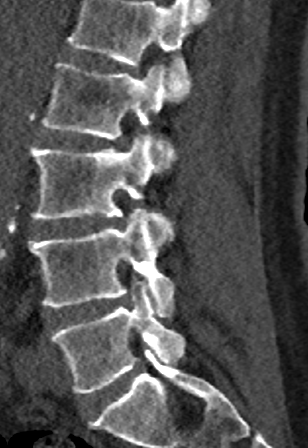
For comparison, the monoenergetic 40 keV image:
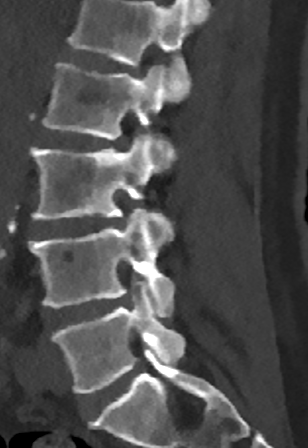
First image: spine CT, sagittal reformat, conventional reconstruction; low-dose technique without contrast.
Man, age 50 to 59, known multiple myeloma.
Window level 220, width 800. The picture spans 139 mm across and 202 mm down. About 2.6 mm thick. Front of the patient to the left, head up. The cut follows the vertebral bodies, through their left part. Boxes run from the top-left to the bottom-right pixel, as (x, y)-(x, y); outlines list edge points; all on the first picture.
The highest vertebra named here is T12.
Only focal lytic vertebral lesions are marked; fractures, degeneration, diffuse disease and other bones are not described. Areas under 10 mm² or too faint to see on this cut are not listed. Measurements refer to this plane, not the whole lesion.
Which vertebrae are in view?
The image shows T12 to L5.
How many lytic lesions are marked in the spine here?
Two lytic lesions.
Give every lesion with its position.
Lytic lesion, 12 by 6 mm, at (77, 91)-(103, 104); mean about 0 HU.
Lytic lesion, 6 by 5 mm, at (62, 251)-(73, 261).